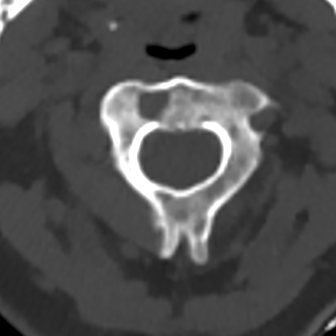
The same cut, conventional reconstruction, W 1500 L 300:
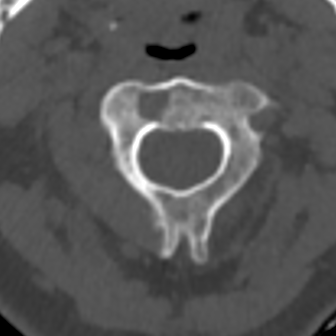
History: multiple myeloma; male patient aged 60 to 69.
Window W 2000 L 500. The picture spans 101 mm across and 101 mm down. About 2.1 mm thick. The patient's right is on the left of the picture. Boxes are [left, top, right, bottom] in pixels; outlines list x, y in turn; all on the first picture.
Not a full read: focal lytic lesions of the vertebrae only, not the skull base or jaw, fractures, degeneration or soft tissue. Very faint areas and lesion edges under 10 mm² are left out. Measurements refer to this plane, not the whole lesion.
First image: transverse CT image centered on the spine, 40 keV virtual monoenergetic image; non-contrast, dual-layer spectral CT.
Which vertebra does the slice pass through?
Level: C2.
The vertebra's cross-section is at [100, 76, 272, 261].
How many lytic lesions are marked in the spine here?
One focal lytic lesion.
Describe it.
Focal lytic lesion, 10 by 8 mm, at [139, 92, 168, 117].